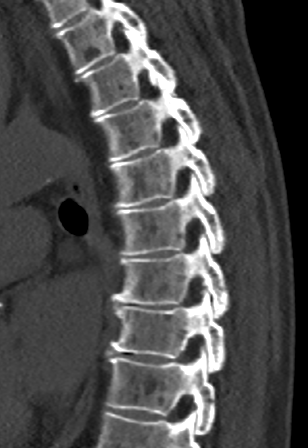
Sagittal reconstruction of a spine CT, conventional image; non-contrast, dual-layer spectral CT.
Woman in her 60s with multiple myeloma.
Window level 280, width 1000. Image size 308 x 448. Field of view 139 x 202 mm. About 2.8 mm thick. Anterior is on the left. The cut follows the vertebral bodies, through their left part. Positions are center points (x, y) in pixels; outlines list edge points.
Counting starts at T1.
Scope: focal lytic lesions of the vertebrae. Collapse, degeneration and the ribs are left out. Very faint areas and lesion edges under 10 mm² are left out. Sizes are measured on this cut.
The image shows T1 to T10.
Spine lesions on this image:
8 mm lytic lesion, at center (91, 53).
10 mm lytic lesion, at center (137, 181); mean about 50 HU.
6 mm lytic lesion, at center (150, 227).
10 mm lytic lesion, at center (145, 284).
6 mm lytic lesion, at center (163, 289).
6 mm lytic lesion, at center (133, 397).
9 mm lytic lesion, at center (150, 385).